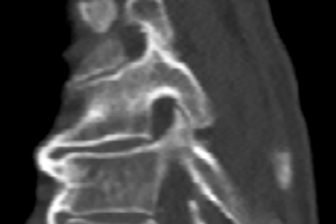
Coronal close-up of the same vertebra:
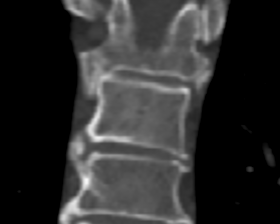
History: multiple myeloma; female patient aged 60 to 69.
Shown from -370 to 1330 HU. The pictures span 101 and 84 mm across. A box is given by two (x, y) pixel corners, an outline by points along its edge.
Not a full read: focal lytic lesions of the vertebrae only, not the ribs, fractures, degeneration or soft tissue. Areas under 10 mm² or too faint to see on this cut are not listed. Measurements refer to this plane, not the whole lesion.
Two enlarged CT reformats of a vertebra, sagittal then coronal, conventional reconstruction; low-dose, no contrast.
The pictures show the thoracic spine.
Centered on T6. Neighbors in view: T5, T7 and T8.
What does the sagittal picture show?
No focal lytic lesion is marked on this image.
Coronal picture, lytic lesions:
No lytic lesion was outlined on this cut.